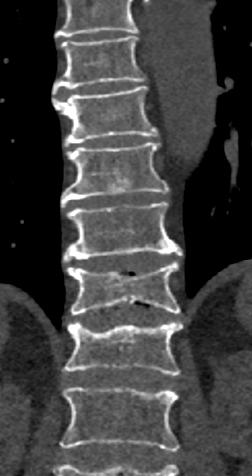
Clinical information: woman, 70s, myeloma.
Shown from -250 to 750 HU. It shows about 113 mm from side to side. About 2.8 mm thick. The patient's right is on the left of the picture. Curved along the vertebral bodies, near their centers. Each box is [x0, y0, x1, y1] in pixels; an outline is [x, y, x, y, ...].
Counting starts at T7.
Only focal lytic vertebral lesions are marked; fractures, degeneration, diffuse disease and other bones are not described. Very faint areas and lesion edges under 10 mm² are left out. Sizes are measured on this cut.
Coronal CT reformat of the spine, conventional reconstruction; low-dose technique without contrast.
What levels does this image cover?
Vertebrae in view: T7 to L3.
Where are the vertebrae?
T7: [57, 0, 137, 36]; T8: [53, 37, 145, 90]; T9: [53, 86, 156, 142]; T10: [61, 143, 168, 202]; T11: [63, 203, 180, 258]; T12: [68, 263, 179, 314]; L1: [63, 323, 182, 375]; L2: [59, 388, 178, 450]; L3: [53, 465, 178, 475]
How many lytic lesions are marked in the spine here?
One focal osteolytic lesion.
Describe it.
Focal osteolytic lesion, 7 x 3 mm, at [88, 157, 97, 170].